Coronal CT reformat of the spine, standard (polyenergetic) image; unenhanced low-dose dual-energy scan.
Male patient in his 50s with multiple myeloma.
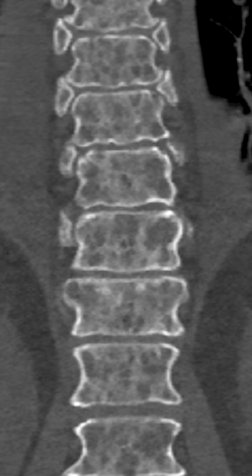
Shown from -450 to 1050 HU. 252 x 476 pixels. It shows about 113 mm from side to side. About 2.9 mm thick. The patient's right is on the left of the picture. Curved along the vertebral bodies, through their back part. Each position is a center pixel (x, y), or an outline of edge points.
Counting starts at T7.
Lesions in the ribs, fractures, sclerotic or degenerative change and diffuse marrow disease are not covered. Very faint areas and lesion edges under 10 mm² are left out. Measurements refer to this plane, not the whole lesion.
Vertebrae in view: T7 to L2.
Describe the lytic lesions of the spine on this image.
10 x 4 mm lytic lesion, at center (127, 15).
10 x 6 mm lytic lesion, at center (120, 54).
5 x 3 mm lytic lesion, at center (147, 69).
12 x 5 mm lytic lesion, in 4 parts (size of the first), center (118, 117), center (85, 133), center (156, 128) and center (89, 114).
20 x 12 mm lytic lesion, in 3 parts (size of the first), outline (146, 156) (154, 156) (162, 162) (164, 167) (162, 177) (168, 185) (168, 194) (166, 196) (162, 196) (154, 187) (149, 186) (148, 176) (144, 172) (134, 172) (144, 169) (145, 164) (142, 161), center (92, 182) and center (114, 164).
15 x 10 mm lytic lesion, in 3 parts (size of the first), center (160, 230), center (98, 238) and center (95, 259).
15 x 9 mm lytic lesion, at center (83, 293).
6 x 3 mm lytic lesion, at center (126, 320).
5 x 4 mm lytic lesion, at center (163, 287).
12 x 5 mm lytic lesion, at center (88, 364).
6 x 3 mm lytic lesion, at center (130, 360).
7 x 5 mm lytic lesion, at center (143, 390).
15 x 11 mm lytic lesion, at center (156, 361).
21 x 16 mm lytic lesion, in 2 parts (size of the first), center (151, 444) and outline (89, 426) (99, 426) (103, 428) (97, 451) (100, 452) (105, 450) (107, 452) (105, 455) (108, 459) (102, 464) (98, 454) (92, 455) (90, 457) (90, 464) (93, 466) (92, 472) (85, 472) (83, 460) (89, 457) (85, 432).
Partly shown lytic lesion, at center (127, 461).